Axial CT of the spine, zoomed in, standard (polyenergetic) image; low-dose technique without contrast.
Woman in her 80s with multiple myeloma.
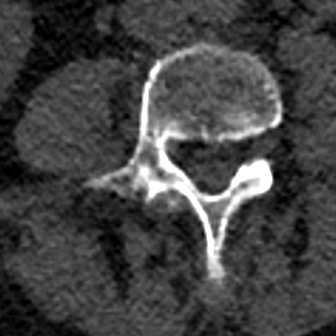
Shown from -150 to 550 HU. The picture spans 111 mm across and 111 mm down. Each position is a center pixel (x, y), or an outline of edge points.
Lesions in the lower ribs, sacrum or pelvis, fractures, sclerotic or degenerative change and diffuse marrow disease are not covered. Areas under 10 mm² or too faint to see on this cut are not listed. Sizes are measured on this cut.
Region: lumbar spine.
Spine lesions on this image:
No lytic lesion was outlined on this cut.